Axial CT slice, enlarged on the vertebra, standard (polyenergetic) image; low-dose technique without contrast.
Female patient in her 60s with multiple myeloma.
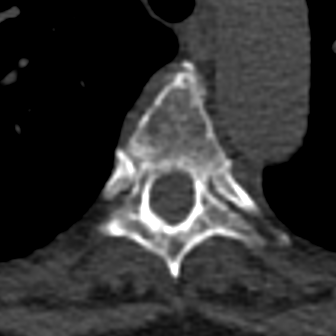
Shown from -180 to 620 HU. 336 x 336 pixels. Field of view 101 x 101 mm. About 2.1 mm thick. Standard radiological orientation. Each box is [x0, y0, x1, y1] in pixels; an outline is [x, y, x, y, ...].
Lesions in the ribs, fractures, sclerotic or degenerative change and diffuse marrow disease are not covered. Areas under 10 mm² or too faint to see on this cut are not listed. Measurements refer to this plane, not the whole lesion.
The slice lies in the thoracic spine.
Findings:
| Label | Size on this cut | Position |
|---|---|---|
| osteolytic lesion | 1.8 x 1.4 cm, attenuation near 90 HU | outline [172, 89, 189, 90, 189, 105, 198, 109, 205, 122, 205, 131, 200, 136, 192, 136, 190, 129, 181, 125, 187, 117, 175, 104, 167, 106, 170, 121, 163, 123, 159, 132, 149, 135, 149, 118] |